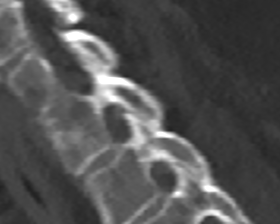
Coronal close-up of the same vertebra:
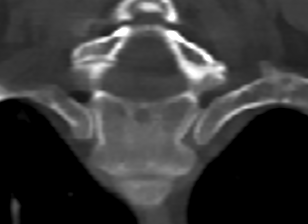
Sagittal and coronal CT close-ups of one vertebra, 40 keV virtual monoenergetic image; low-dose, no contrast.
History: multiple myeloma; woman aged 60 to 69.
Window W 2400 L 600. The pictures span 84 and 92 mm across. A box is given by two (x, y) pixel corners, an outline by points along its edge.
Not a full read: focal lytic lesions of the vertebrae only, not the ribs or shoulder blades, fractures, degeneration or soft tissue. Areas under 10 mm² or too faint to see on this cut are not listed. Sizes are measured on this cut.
The pictures show the cervical and thoracic spine.
The pictures are centered on T1. Neighbors in view: C6, C7, T2 and T3.
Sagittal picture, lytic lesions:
[{"label": "focal lytic lesion", "size": "partly visible", "location": "(0, 27)-(7, 52)"},
{"label": "focal lytic lesion", "size": "6 x 5 mm", "location": "(27, 88)-(42, 108)"},
{"label": "focal lytic lesion", "size": "7 x 5 mm", "location": "(69, 102)-(92, 119)"}]
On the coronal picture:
[{"label": "focal lytic lesion", "size": "9 x 5 mm", "location": "(162, 103)-(189, 120)"}]
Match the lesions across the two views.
The lesion at (69, 102)-(92, 119) (sagittal) is the one at (162, 103)-(189, 120) (coronal).